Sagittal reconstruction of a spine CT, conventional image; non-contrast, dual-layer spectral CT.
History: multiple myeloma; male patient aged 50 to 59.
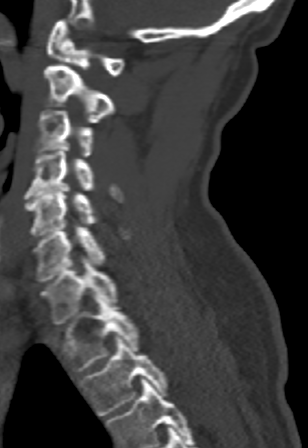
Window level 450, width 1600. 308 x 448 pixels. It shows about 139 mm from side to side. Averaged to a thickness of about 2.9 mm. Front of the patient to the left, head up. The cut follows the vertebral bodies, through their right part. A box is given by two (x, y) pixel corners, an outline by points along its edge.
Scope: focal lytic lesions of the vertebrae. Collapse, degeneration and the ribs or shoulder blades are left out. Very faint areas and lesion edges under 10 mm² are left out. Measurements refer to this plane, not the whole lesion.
Vertebrae in view: C1 to T4.
Vertebrae:
C1: (46, 21)-(123, 76)
C2: (44, 64)-(113, 122)
C3: (38, 110)-(93, 156)
C4: (25, 150)-(123, 200)
C5: (26, 190)-(128, 237)
C6: (33, 225)-(104, 281)
C7: (41, 261)-(117, 324)
T1: (64, 298)-(139, 371)
T2: (79, 337)-(167, 416)
T3: (107, 380)-(193, 447)
T4: (164, 428)-(188, 447)
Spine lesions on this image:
0.5 x 0.4 cm focal lytic lesion, at (46, 122)-(56, 131).
0.6 x 0.2 cm focal lytic lesion, at (42, 167)-(47, 179).
1.3 x 1.0 cm focal lytic lesion, outline (82, 318) (90, 318) (97, 322) (97, 325) (90, 333) (92, 337) (97, 337) (96, 342) (87, 342) (76, 332) (75, 329) (77, 324).
0.5 x 0.3 cm focal lytic lesion, at (75, 356)-(82, 366).
0.4 x 0.3 cm focal lytic lesion, at (88, 381)-(95, 388).
0.9 x 0.6 cm focal lytic lesion, at (97, 394)-(114, 407).
0.6 x 0.2 cm focal lytic lesion, at (120, 388)-(133, 392).
Partly shown focal lytic lesion, at (127, 437)-(151, 447).